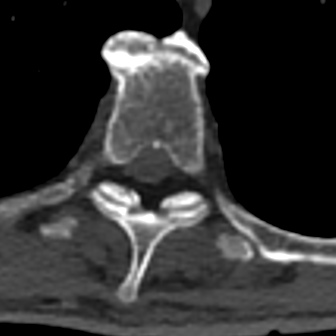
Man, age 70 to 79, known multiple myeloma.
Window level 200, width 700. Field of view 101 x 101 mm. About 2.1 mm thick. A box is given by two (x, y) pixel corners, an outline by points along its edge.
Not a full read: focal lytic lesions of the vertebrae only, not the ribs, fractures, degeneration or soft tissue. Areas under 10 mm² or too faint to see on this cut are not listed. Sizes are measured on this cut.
Spine CT, axial close-up, 80 keV virtual monoenergetic image; non-contrast, dual-layer spectral CT.
The slice lies in the thoracic spine.
The slice cuts parts of T3, T4 and T5.
Spine lesions on this image:
No lytic lesion was outlined on this cut.